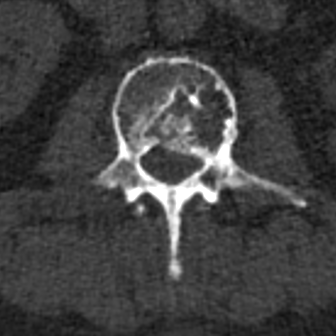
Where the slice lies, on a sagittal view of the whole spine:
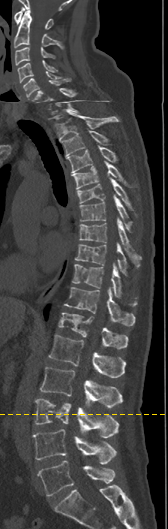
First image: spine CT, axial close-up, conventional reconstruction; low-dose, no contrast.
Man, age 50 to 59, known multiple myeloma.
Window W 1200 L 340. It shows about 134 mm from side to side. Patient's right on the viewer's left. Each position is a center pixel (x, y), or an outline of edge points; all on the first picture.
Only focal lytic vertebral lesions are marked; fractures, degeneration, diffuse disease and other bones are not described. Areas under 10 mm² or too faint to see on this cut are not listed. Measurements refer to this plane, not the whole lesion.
Level: L3.
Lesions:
| Label | Size on this cut | Position |
|---|---|---|
| focal osteolytic lesion | 9 by 4 mm | center (124, 122) |
| focal osteolytic lesion | 29 by 22 mm, attenuation near 20 HU | seen as 2 separate areas, of which the first was measured, outline (209, 85) (216, 92) (223, 94) (230, 111) (222, 120) (222, 129) (219, 133) (222, 139) (216, 145) (201, 142) (188, 113) (178, 116) (170, 111) (165, 118) (159, 117) (176, 101) (177, 95) (184, 95) (194, 111) (201, 109) (203, 107) (201, 93) and center (153, 131) |
| focal osteolytic lesion | 4 by 3 mm | center (208, 178) |